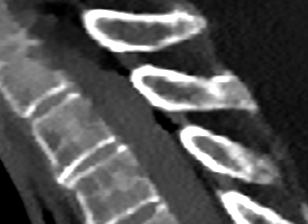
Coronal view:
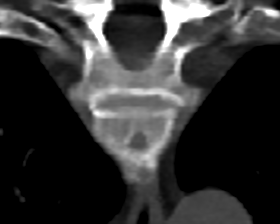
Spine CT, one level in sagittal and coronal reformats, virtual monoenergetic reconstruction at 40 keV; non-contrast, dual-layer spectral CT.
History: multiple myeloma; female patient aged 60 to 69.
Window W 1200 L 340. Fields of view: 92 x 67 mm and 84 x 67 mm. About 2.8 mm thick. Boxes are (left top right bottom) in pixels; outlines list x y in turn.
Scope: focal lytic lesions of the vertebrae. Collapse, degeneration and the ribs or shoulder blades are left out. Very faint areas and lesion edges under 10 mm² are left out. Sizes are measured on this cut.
Cervical and thoracic spine.
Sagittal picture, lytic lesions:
| Finding | Size | Location |
|---|---|---|
| focal osteolytic lesion | 6 x 4 mm | (45 132 60 149) |
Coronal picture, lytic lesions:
| Label | Size on this cut | Position |
|---|---|---|
| focal osteolytic lesion | 6 x 4 mm | (130 133 145 149) |
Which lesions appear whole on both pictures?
The lesion at (45 132 60 149) (sagittal) is the one at (130 133 145 149) (coronal).